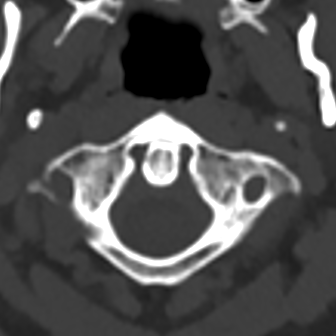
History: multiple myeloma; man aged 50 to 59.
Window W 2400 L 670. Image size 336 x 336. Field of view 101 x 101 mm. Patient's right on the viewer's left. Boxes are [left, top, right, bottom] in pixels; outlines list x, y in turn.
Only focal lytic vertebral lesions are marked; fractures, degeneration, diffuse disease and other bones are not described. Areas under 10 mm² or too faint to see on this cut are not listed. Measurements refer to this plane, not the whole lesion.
Transverse CT image centered on the spine, virtual monoenergetic reconstruction at 40 keV; non-contrast, dual-layer spectral CT.
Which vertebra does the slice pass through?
The slice cuts parts of C1 and C2.
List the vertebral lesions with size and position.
No lytic lesion is recorded on this cut.